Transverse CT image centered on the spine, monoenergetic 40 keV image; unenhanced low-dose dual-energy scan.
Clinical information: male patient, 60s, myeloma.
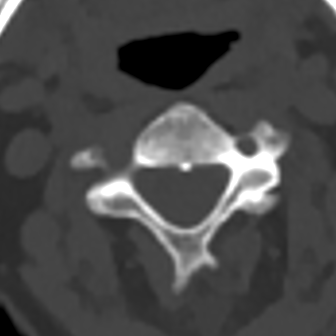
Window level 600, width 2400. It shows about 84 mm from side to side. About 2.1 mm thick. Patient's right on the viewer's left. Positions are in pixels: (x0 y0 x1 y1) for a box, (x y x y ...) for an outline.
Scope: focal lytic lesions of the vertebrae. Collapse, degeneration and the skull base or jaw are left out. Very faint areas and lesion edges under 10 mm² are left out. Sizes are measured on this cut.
Region: cervical spine.
The slice passes through C3.
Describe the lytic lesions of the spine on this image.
No lytic lesion was outlined on this cut.